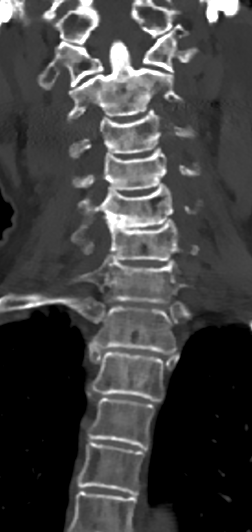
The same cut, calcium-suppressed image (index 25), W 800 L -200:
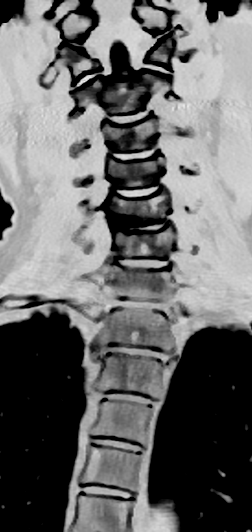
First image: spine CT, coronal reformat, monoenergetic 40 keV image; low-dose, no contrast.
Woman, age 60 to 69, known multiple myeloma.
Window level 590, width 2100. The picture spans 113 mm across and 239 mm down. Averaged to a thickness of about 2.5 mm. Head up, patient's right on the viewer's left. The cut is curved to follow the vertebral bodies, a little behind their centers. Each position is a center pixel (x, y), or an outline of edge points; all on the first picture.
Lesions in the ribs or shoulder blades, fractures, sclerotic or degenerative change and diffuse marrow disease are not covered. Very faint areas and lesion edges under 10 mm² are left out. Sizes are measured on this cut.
The image shows C1 to T5.
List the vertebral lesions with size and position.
| Label | Size on this cut | Position |
|---|---|---|
| focal osteolytic lesion | 7 x 6 mm | center (143, 128) |
| focal osteolytic lesion | 8 x 6 mm | center (155, 205) |
| focal osteolytic lesion | 14 x 4 mm | center (93, 465) |